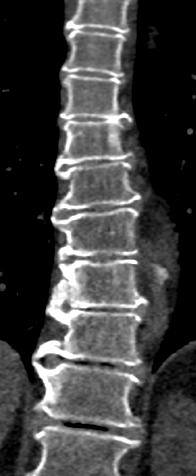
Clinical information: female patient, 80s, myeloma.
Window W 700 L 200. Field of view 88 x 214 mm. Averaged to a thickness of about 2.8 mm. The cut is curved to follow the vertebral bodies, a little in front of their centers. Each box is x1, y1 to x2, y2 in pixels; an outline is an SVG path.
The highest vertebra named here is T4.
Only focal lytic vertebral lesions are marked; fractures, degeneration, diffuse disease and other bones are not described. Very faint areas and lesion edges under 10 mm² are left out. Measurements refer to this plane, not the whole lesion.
Coronal reconstruction of a spine CT, conventional reconstruction; unenhanced low-dose dual-energy scan.
Levels shown: T4 to L1.
Spine lesions on this image:
Lytic lesion, 0.7 x 0.4 cm, at x1=81 y1=5 x2=90 y2=20.